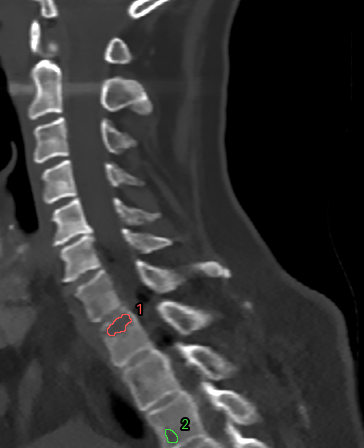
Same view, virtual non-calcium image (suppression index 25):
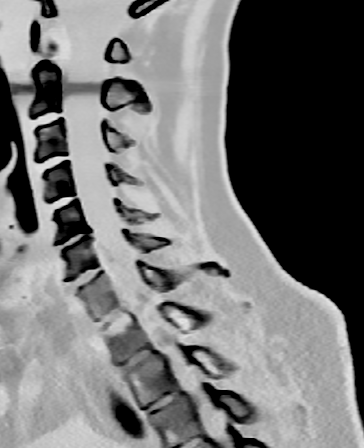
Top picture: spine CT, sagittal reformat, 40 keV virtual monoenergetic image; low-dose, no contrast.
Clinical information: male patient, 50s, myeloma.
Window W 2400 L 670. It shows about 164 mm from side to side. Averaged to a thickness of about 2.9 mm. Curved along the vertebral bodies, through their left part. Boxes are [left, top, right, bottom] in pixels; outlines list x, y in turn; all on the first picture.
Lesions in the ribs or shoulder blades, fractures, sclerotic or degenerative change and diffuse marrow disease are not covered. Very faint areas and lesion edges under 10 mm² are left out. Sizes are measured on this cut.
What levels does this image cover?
Levels shown: C1 to T4.
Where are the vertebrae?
C1: [29, 22, 130, 63]; C2: [27, 60, 152, 119]; C3: [34, 118, 134, 163]; C4: [42, 160, 139, 203]; C5: [53, 198, 158, 244]; C6: [62, 228, 171, 281]; C7: [75, 261, 230, 321]; T1: [101, 301, 208, 365]; T2: [123, 344, 230, 410]; T3: [146, 382, 254, 447]; T4: [194, 424, 265, 447]
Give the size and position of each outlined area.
1. Focal lytic lesion, 12 x 6 mm, at [108, 315, 130, 334].
2. Focal lytic lesion, 7 x 4 mm, at [166, 430, 176, 441].